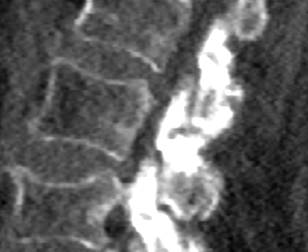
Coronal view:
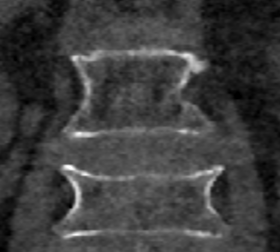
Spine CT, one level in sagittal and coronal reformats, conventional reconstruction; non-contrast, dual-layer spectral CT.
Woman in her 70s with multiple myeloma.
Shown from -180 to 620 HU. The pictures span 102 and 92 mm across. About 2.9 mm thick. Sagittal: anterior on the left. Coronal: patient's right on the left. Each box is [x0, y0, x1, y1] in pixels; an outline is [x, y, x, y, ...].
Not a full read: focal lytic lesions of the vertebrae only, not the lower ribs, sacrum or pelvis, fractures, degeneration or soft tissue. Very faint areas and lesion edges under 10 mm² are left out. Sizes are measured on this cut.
Region: thoracic and lumbar spine.
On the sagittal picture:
- Focal osteolytic lesion, 1.4 x 0.6 cm, at [58, 86, 76, 127]; mean about -40 HU.
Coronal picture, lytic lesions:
- Focal osteolytic lesion, 1.6 x 0.7 cm, outline [111, 73, 120, 79, 118, 88, 109, 94, 112, 101, 107, 118, 99, 120, 93, 117, 93, 101, 96, 91]; mean about -40 HU.
- Focal osteolytic lesion, 0.8 x 0.5 cm, at [81, 184, 101, 202].
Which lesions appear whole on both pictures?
The lesion at [58, 86, 76, 127] (sagittal) is the one at [93, 73, 120, 120] (coronal): 6 mm front to back, 9 mm side to side, 16 mm tall.